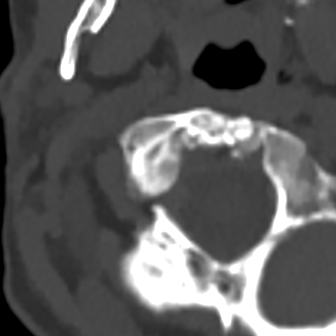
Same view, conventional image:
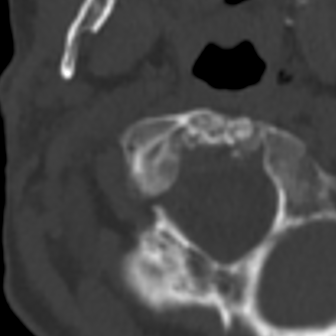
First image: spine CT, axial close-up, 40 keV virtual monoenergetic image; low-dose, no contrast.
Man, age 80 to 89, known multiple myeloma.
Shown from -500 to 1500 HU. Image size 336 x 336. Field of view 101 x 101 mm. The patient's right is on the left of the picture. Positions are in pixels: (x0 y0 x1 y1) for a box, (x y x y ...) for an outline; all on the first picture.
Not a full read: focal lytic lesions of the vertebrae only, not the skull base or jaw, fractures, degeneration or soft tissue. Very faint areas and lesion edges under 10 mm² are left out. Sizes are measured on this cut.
The slice cuts parts of C1 and C2.
The vertebra's cross-section is at (120 108 253 198).
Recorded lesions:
No lytic lesion is recorded on this cut.